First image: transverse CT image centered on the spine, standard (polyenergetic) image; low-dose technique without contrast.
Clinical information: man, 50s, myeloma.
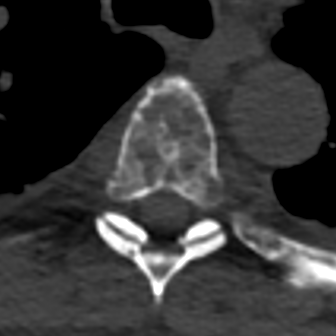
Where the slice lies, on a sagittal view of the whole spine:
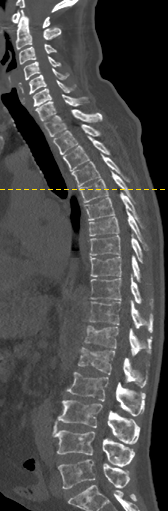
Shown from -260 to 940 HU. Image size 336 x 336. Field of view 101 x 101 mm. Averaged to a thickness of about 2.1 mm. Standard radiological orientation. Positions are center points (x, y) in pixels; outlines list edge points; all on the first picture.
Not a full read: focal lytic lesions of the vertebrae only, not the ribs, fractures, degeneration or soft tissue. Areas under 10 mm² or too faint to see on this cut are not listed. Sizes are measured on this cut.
Levels in the slice: T5 and T6.
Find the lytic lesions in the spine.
Focal lytic lesion, 23 by 11 mm, in 4 parts (size of the first), outline (161, 95) (170, 95) (199, 117) (200, 130) (210, 139) (208, 148) (195, 143) (198, 136) (196, 133) (174, 138) (164, 120) (148, 122) (144, 118) (144, 109), outline (138, 140) (142, 140) (144, 145) (159, 157) (153, 165) (153, 178) (150, 183) (144, 175) (144, 163) (135, 150) (135, 143), center (189, 162) and center (211, 188).
Summary: one focal lytic lesion.